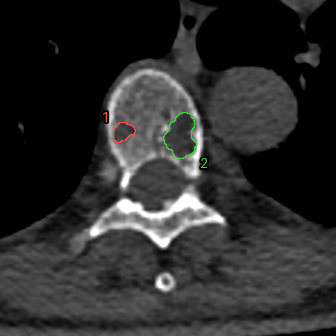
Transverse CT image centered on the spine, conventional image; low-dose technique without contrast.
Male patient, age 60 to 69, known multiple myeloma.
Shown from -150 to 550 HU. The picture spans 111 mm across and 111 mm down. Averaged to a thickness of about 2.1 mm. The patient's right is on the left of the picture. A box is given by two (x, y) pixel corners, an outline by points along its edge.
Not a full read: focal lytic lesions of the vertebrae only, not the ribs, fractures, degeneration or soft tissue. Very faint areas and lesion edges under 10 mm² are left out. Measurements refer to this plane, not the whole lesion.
Region: thoracic spine.
Vertebra: (79, 69)-(224, 246).
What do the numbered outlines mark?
1. Osteolytic lesion, 7 x 5 mm, at (114, 123)-(134, 141).
2. Osteolytic lesion, 15 x 10 mm, outline (183, 113) (189, 114) (193, 121) (190, 138) (195, 145) (190, 153) (178, 157) (167, 146) (164, 137) (171, 123); mean about 0 HU.